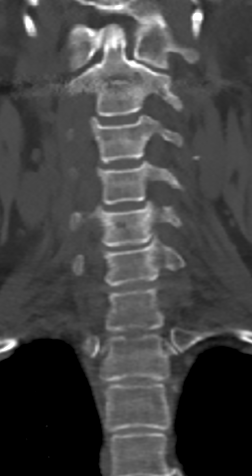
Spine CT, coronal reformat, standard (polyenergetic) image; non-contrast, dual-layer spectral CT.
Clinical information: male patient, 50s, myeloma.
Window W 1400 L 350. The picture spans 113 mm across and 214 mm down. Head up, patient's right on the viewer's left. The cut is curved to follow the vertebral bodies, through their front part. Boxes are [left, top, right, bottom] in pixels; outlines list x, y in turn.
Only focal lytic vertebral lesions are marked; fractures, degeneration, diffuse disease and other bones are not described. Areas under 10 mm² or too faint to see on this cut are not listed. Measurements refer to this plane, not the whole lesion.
Levels shown: C1 to T3.
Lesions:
[{"label": "focal lytic lesion", "size": "1.1 x 0.4 cm", "location": "[104, 75, 127, 84]"},
{"label": "focal lytic lesion", "size": "0.5 x 0.2 cm", "location": "[115, 222, 125, 227]"},
{"label": "focal lytic lesion", "size": "1.8 x 0.8 cm", "location": "outline [131, 330, 139, 330, 144, 333, 133, 338, 133, 341, 153, 341, 153, 347, 140, 348, 131, 345, 115, 345, 116, 342, 126, 341, 128, 331]", "density": "attenuation near 90 HU"}]